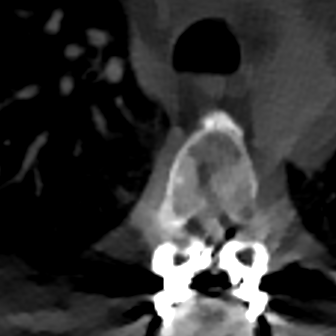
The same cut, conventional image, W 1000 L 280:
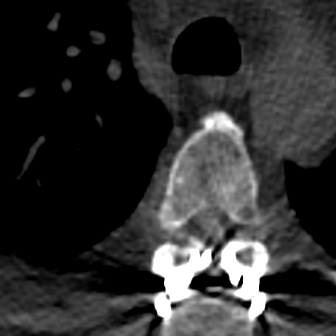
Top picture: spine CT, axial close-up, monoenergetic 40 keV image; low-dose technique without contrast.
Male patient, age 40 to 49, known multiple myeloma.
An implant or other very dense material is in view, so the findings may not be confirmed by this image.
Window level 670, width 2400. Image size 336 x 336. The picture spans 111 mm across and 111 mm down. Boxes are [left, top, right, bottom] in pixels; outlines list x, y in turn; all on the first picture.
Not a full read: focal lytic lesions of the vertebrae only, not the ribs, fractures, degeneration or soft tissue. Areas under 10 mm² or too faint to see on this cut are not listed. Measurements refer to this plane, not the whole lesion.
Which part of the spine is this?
The slice lies in the thoracic spine.
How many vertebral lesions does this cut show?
One lytic lesion.
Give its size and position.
- Lytic lesion, 7 x 4 mm, at [196, 162, 210, 182].